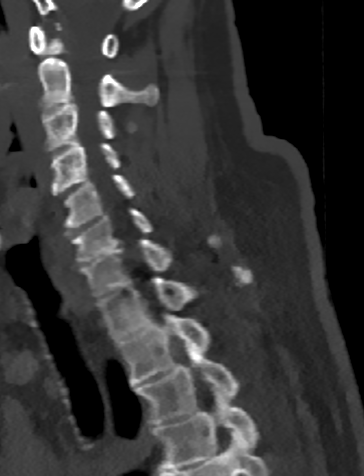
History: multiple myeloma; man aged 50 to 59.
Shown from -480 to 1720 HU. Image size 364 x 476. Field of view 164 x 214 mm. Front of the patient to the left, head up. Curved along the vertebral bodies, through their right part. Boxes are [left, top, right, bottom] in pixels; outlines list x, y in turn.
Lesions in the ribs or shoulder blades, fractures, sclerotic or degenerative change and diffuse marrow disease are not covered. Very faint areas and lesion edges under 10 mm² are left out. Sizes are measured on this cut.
Spine CT, sagittal reformat, 40 keV virtual monoenergetic image; unenhanced low-dose dual-energy scan.
Vertebrae in view: C1 to T5.
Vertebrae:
C1: [29, 27, 117, 56]
C2: [38, 58, 159, 106]
C3: [42, 103, 113, 148]
C4: [51, 143, 119, 193]
C5: [64, 174, 132, 227]
C6: [73, 209, 152, 261]
C7: [81, 237, 217, 296]
T1: [97, 266, 250, 339]
T2: [118, 314, 210, 385]
T3: [136, 348, 237, 424]
T4: [153, 392, 258, 468]
T5: [162, 434, 267, 475]
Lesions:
Focal lytic lesion, 7 x 4 mm, at [122, 289, 130, 303]. Focal lytic lesion, 6 x 4 mm, at [150, 343, 162, 355]. Focal lytic lesion, 9 x 5 mm, at [164, 386, 176, 402].
Total: three focal lytic lesions. Largest: 9 x 5 mm.